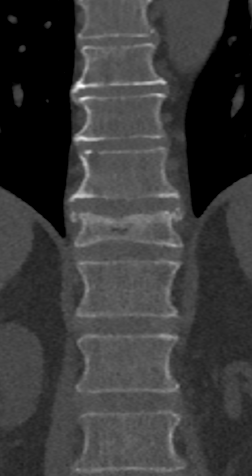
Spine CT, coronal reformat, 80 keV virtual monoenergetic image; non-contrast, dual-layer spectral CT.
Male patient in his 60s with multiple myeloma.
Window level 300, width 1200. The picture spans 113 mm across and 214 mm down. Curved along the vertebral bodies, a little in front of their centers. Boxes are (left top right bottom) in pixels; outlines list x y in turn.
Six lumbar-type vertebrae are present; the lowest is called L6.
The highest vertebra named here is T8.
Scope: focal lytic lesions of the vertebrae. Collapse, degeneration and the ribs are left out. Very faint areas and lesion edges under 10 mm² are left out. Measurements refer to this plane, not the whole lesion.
Levels shown: T8 to L3.
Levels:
T8: (79 0 153 39); T9: (72 44 164 90); T10: (74 94 164 140); T11: (70 147 178 199); T12: (70 208 181 247); L1: (76 260 179 316); L2: (76 334 177 392); L3: (74 411 183 471)
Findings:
Focal lytic lesion, 0.7 x 0.5 cm, at (88 151 99 165).
Focal lytic lesion, 0.7 x 0.4 cm, at (159 270 168 285).
Focal lytic lesion, 0.8 x 0.4 cm, at (91 431 99 447).